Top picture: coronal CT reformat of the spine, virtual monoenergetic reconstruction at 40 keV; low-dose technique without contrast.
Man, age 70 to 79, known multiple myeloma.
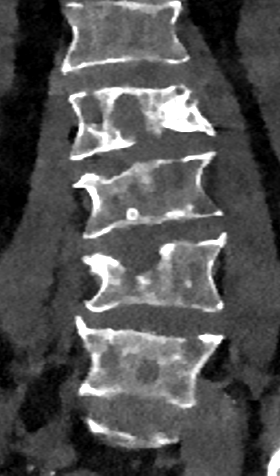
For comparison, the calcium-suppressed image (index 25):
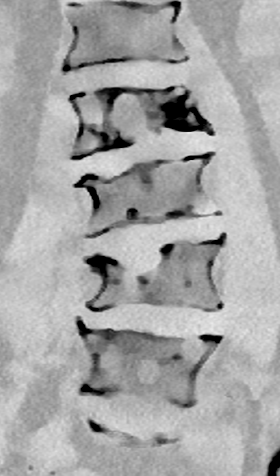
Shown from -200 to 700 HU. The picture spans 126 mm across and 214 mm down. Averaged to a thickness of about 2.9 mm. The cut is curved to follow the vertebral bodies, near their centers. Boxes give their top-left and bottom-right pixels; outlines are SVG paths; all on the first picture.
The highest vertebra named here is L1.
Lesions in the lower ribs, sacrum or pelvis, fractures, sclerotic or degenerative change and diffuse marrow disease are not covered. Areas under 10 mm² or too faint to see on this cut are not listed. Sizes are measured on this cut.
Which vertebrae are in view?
Vertebrae in view: L1 to L5.
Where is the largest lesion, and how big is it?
Focal osteolytic lesion, 23 x 12 mm, seen as 2 separate areas, of which the first was measured, x1=153 y1=161 x2=198 y2=193 and x1=129 y1=184 x2=136 y2=192.
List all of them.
Focal osteolytic lesion, 14 x 9 mm, at x1=81 y1=95 x2=102 y2=123.
Focal osteolytic lesion, 21 x 15 mm, at x1=111 y1=94 x2=151 y2=137.
Focal osteolytic lesion, 23 x 12 mm, seen as 2 separate areas, of which the first was measured, x1=153 y1=161 x2=198 y2=193 and x1=129 y1=184 x2=136 y2=192.
Focal osteolytic lesion, 10 x 7 mm, at x1=193 y1=196 x2=214 y2=213.
Focal osteolytic lesion, 19 x 11 mm, outline M148 263H155L152 276L150 277V271H144L136 275L134 277L136 281L132 291L136 294L127 293L129 289L124 281L123 273L128 267Z.
Focal osteolytic lesion, 6 x 4 mm, seen as 2 separate areas, of which the first was measured, x1=173 y1=279 x2=182 y2=290 and x1=194 y1=266 x2=202 y2=277.
Focal osteolytic lesion, 9 x 7 mm, at x1=103 y1=349 x2=119 y2=367.
Focal osteolytic lesion, 11 x 10 mm, at x1=137 y1=360 x2=158 y2=383.
Focal osteolytic lesion, 12 x 9 mm, at x1=181 y1=338 x2=206 y2=361.